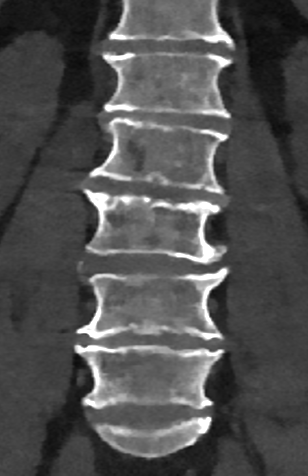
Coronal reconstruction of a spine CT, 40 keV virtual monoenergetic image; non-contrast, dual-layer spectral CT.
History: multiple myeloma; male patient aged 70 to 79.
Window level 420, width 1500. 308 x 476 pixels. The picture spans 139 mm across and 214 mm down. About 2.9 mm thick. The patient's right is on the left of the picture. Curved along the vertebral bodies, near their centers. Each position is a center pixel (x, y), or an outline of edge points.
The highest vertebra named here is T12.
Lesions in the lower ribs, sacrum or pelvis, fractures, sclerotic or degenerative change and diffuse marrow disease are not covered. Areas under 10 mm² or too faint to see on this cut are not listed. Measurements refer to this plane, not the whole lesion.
Levels shown: T12 to L5.
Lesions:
[{"label": "focal osteolytic lesion", "size": "14 x 8 mm", "location": "outline (129, 141) (135, 143) (137, 148) (144, 150) (145, 156) (141, 164) (141, 170) (134, 170) (137, 161) (131, 156) (131, 153) (127, 151) (127, 144)"},
{"label": "focal osteolytic lesion", "size": "9 x 6 mm", "location": "center (117, 220)"}]